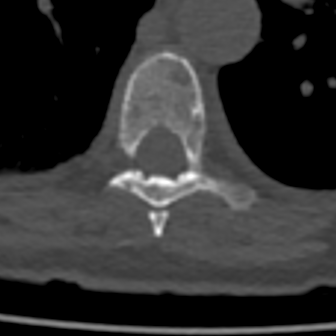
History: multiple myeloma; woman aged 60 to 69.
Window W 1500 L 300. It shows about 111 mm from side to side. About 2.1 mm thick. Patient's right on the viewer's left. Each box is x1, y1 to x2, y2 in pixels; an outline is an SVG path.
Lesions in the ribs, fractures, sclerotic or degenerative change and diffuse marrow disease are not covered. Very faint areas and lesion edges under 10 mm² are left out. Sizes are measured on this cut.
Spine CT, axial close-up, standard (polyenergetic) image; non-contrast, dual-layer spectral CT.
Region: thoracic spine.
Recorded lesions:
7 x 6 mm focal osteolytic lesion, at x1=172 y1=66 x2=189 y2=85.
Summary: one focal osteolytic lesion.